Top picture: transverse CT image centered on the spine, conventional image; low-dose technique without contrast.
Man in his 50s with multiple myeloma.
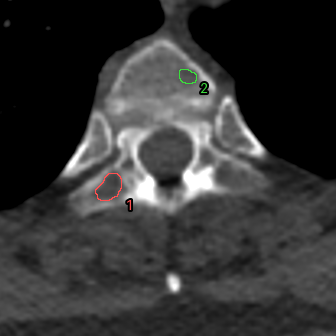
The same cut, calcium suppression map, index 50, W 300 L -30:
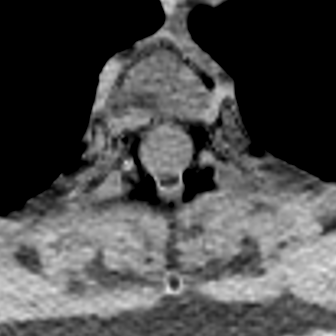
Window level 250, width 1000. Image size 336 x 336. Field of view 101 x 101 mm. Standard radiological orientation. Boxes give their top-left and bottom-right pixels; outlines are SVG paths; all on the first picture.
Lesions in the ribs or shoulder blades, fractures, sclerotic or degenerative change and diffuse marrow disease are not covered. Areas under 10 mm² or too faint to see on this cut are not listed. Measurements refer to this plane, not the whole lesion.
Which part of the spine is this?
Thoracic spine.
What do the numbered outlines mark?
1. 9 by 6 mm focal lytic lesion, at x1=96 y1=174 x2=120 y2=199.
2. 5 by 4 mm focal lytic lesion, at x1=180 y1=70 x2=195 y2=82.